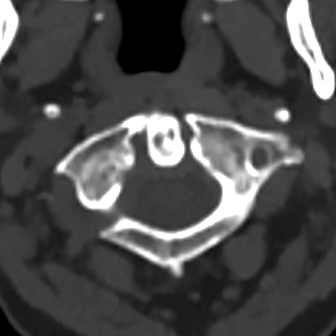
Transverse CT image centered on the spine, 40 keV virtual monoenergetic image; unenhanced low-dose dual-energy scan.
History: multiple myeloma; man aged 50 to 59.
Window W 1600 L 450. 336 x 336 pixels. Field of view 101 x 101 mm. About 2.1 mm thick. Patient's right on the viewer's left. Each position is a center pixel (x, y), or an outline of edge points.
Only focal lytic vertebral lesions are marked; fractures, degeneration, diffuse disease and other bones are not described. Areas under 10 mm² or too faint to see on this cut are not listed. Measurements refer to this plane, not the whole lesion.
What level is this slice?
The slice cuts parts of C1 and C2.
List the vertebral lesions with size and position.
No lytic lesion was outlined on this cut.